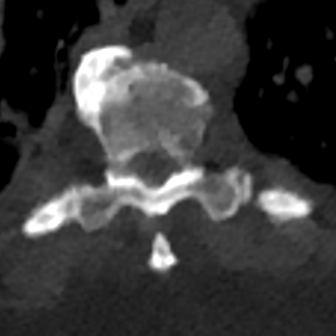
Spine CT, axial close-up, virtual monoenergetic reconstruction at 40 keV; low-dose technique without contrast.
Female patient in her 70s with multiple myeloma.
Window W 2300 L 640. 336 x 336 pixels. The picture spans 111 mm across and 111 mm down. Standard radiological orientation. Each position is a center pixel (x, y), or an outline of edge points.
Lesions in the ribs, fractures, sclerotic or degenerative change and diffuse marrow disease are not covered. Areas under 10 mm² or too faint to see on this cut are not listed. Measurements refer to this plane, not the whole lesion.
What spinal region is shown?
The slice lies in the thoracic spine.
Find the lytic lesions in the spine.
8 mm osteolytic lesion, at center (106, 125).